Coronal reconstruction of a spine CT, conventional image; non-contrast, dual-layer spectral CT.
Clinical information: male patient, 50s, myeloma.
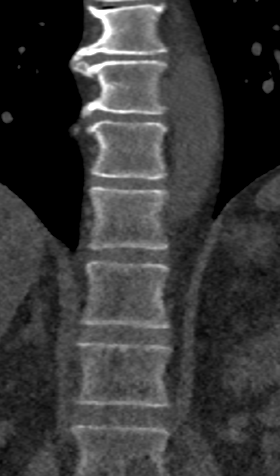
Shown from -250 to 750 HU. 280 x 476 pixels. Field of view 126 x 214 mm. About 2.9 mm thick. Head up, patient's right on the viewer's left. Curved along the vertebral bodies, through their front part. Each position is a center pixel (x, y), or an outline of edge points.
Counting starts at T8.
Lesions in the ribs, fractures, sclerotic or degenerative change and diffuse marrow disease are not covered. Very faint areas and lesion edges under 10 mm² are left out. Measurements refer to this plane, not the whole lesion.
Vertebrae in view: T8 to L2.
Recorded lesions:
11 x 9 mm osteolytic lesion, at center (111, 359). Osteolytic lesion, partly visible, at center (142, 465).
In all, two osteolytic lesions on this image.